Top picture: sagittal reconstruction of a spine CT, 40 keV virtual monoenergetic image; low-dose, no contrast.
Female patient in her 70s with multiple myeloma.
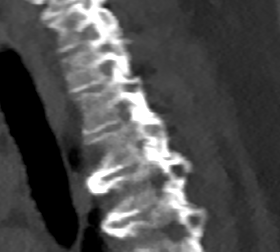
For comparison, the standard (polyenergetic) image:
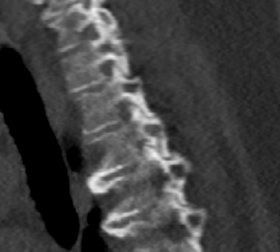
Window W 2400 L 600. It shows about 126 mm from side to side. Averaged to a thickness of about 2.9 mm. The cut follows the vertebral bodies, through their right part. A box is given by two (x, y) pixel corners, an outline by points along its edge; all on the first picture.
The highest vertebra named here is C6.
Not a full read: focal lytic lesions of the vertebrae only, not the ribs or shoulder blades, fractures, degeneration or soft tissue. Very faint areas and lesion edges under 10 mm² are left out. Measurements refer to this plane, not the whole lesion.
Vertebrae in view: C6 to T5.
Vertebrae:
C6: (32, 0)-(105, 19)
C7: (47, 0)-(118, 51)
T1: (64, 26)-(129, 91)
T2: (78, 65)-(155, 133)
T3: (88, 105)-(172, 182)
T4: (88, 145)-(189, 225)
T5: (102, 208)-(205, 251)
Recorded lesions:
No focal lytic lesion is marked on this image.